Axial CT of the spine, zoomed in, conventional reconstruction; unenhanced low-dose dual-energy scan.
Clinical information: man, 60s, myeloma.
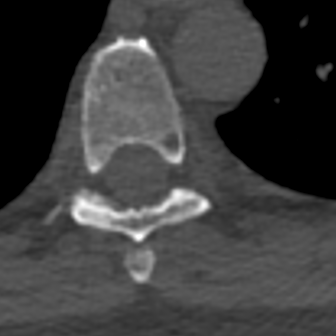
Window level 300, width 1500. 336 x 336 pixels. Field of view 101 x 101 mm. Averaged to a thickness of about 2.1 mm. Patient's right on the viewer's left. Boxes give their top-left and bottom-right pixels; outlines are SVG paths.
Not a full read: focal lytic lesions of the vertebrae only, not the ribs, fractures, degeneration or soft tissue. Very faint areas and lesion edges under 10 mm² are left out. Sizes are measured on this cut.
The slice lies in the thoracic spine.
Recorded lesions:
| Label | Size on this cut | Position |
|---|---|---|
| focal lytic lesion | 5 mm | x1=163 y1=134 x2=178 y2=149 |